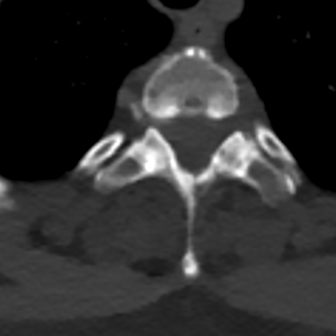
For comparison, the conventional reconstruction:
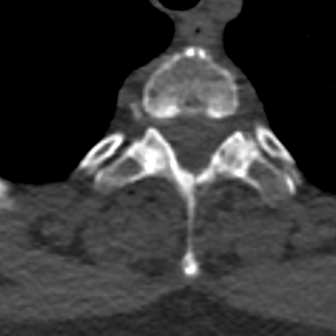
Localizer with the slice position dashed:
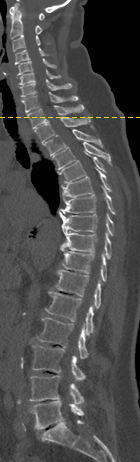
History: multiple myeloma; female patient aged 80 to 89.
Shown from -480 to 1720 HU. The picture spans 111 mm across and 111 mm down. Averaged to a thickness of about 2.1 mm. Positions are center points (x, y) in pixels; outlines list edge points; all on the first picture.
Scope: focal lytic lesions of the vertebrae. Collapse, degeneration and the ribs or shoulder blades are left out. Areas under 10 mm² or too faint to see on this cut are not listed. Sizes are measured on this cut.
Top picture: spine CT, axial close-up, 40 keV virtual monoenergetic image; low-dose technique without contrast.
The slice cuts parts of T2 and T3.
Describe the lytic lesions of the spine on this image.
No lytic lesion was outlined on this cut.